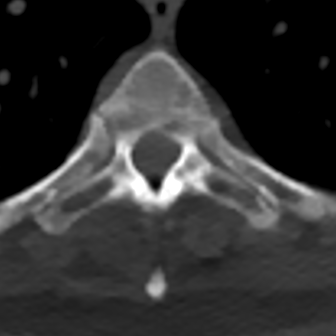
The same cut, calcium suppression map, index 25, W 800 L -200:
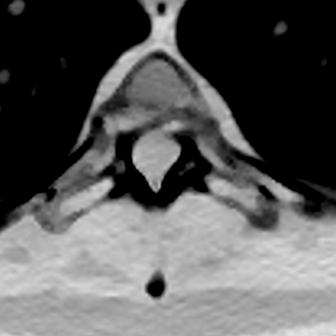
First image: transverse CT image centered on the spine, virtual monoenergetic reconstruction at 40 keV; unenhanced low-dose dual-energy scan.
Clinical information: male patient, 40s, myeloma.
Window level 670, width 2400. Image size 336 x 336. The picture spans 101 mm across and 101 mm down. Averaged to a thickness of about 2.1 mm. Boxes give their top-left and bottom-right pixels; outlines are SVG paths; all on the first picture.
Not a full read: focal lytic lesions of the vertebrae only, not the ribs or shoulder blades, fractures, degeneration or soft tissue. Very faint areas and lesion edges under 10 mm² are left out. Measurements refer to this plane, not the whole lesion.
Region: thoracic spine.
Levels in the slice: T3 and T4.
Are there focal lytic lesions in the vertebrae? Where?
No lytic lesion is recorded on this cut.